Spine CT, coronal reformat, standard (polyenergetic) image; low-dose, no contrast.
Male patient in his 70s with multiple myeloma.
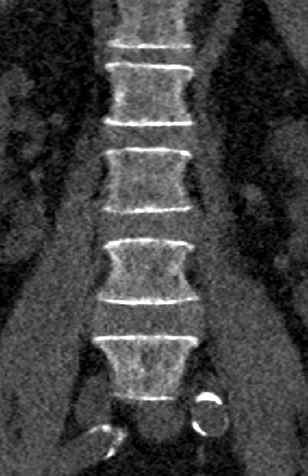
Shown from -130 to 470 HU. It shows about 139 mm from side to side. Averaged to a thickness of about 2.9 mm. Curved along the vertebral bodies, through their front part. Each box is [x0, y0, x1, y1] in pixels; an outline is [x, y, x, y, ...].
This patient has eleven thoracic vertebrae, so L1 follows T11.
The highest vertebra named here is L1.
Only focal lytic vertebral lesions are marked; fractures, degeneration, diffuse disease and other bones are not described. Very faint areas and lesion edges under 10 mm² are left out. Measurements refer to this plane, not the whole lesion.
Vertebrae in view: L1 to L5.
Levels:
L1: [110, 0, 189, 47]; L2: [105, 62, 193, 125]; L3: [102, 147, 191, 214]; L4: [98, 237, 196, 303]; L5: [92, 335, 197, 399]
Findings:
10 x 7 mm lytic lesion, at [141, 350, 156, 371].
In all, one lytic lesion on this image.